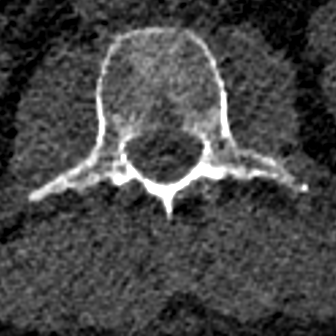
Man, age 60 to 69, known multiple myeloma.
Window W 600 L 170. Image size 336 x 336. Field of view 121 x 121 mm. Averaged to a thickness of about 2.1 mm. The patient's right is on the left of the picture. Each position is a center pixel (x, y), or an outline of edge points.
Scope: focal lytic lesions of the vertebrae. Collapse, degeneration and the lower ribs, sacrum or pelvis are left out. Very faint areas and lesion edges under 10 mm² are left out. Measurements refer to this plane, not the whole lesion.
Axial CT slice, enlarged on the vertebra, conventional reconstruction; low-dose, no contrast.
Lumbar spine.
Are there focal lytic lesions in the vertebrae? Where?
- 19 mm lytic lesion, outline (162, 82) (166, 83) (166, 96) (174, 104) (175, 113) (182, 118) (182, 123) (173, 132) (166, 132) (158, 122) (152, 121) (149, 116) (152, 108) (159, 104) (156, 98) (156, 89); about 30 HU inside.
- 10 mm lytic lesion, outline (187, 41) (192, 41) (198, 47) (200, 51) (198, 57) (207, 59) (203, 64) (195, 63) (196, 56) (190, 56) (186, 59) (179, 56) (183, 53); about 50 HU inside.